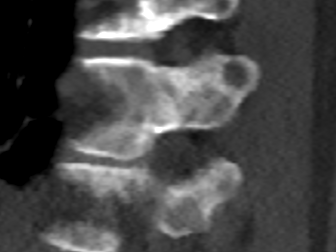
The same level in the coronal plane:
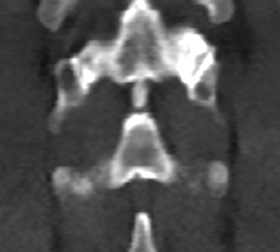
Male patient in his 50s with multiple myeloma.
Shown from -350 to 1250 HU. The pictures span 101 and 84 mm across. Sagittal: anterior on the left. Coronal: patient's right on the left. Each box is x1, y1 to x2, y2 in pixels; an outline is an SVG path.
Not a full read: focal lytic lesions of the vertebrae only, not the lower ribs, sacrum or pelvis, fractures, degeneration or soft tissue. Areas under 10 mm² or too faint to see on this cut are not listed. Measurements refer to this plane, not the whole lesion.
Two enlarged CT reformats of a vertebra, sagittal then coronal, 40 keV virtual monoenergetic image; non-contrast, dual-layer spectral CT.
The pictures show the thoracic and lumbar spine.
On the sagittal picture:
- Osteolytic lesion, 8 x 7 mm, at x1=223 y1=61 x2=246 y2=86.
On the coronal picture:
Osteolytic lesion, 7 x 3 mm, at x1=61 y1=65 x2=72 y2=89.
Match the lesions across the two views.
Sagittal x1=223 y1=61 x2=246 y2=86 matches coronal x1=61 y1=65 x2=72 y2=89; AP 7 mm, transverse 3 mm, craniocaudal 8 mm.